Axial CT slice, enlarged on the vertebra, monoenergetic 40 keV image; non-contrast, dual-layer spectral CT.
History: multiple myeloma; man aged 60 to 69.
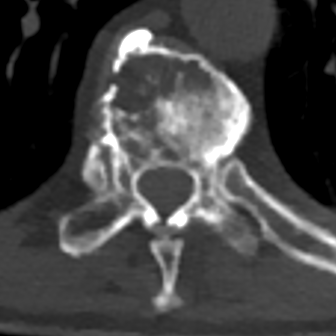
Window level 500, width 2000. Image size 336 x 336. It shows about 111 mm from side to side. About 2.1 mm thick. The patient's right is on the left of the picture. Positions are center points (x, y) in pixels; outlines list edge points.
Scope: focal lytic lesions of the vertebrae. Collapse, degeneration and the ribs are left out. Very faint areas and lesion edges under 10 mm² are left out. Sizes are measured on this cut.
Region: thoracic spine.
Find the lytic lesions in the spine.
[{"label": "lytic lesion", "size": "35 by 18 mm", "location": "in 4 parts (size of the first), outline (150, 54) (185, 63) (196, 60) (198, 67) (209, 76) (212, 88) (202, 91) (184, 82) (184, 74) (179, 71) (174, 76) (173, 92) (169, 95) (158, 93) (147, 109) (128, 112) (111, 106) (119, 89) (110, 79) (132, 57), center (136, 148), center (170, 154) and center (147, 122)"}]